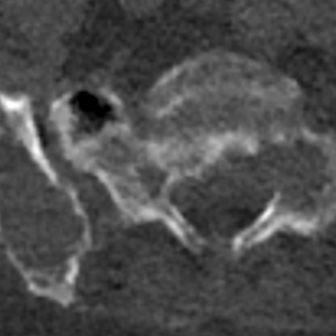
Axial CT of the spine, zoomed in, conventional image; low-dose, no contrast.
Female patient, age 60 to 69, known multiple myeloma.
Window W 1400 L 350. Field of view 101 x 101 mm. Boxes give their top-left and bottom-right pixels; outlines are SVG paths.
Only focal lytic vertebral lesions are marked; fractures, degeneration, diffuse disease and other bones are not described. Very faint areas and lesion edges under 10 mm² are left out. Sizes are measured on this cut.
The slice lies in the lumbar spine.
The slice passes through L5.
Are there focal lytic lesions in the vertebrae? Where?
No lytic lesion is recorded on this cut.